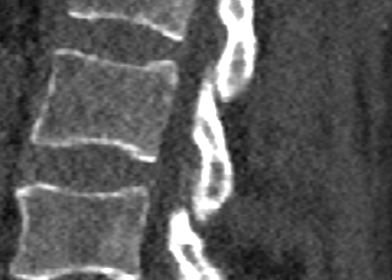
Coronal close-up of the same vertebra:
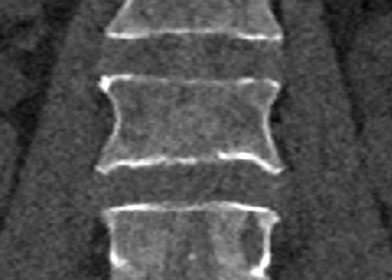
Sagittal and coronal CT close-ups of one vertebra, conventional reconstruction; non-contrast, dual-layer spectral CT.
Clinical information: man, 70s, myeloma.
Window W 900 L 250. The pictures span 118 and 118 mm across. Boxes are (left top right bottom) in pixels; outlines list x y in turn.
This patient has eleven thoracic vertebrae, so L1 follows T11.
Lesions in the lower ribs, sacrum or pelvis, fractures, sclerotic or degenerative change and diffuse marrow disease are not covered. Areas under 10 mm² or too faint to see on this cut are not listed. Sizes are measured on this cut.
The pictures show the lumbar spine.
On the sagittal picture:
No lytic lesion was outlined on this cut.
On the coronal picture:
Lytic lesion, 15 x 6 mm, outline (249 213 256 218 262 236 259 257 252 264 248 263 241 247 241 228).